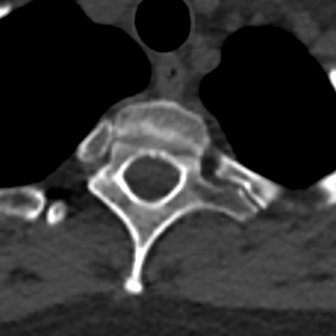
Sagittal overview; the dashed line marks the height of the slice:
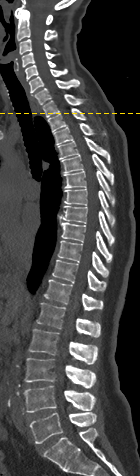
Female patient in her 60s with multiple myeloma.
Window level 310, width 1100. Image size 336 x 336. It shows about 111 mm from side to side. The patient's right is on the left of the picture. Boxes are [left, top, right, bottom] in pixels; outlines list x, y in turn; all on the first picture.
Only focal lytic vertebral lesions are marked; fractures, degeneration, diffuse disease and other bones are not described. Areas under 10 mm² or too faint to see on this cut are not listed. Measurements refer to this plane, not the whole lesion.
First image: spine CT, axial close-up, conventional image; low-dose technique without contrast.
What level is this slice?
Levels in the slice: T1, T2 and T3.
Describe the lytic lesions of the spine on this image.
No focal lytic lesion is marked on this image.